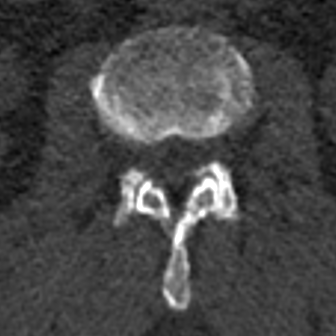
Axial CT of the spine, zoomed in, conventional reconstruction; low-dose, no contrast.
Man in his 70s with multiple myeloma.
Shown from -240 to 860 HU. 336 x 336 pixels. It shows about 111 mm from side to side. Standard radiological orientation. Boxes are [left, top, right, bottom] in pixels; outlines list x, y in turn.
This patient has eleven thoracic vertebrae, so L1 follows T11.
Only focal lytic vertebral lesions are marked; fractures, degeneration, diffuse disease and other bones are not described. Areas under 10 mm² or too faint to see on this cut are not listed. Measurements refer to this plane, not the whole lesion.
Region: lumbar spine.
Recorded lesions:
No lytic lesion was outlined on this cut.